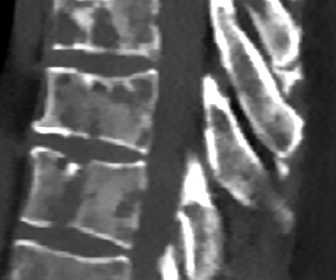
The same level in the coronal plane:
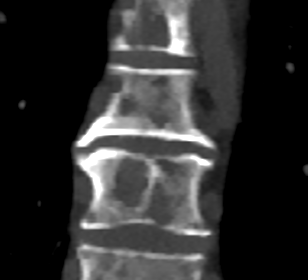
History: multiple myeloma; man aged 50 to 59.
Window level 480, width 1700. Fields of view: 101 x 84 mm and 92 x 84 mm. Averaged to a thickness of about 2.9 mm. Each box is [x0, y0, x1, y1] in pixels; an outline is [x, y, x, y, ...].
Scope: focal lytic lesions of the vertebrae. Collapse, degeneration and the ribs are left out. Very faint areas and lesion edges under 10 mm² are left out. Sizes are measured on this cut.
Sagittal and coronal CT close-ups of one vertebra, 40 keV virtual monoenergetic image; non-contrast, dual-layer spectral CT.
Region: thoracic spine.
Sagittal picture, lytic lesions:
- 1.2 x 0.9 cm focal osteolytic lesion, in 2 parts (size of the first), outline [61, 10, 69, 14, 85, 37, 79, 36, 69, 44, 48, 37, 51, 19] and outline [99, 7, 105, 8, 108, 12, 109, 20, 118, 36, 114, 46, 98, 46, 93, 40, 93, 14].
- 1.2 x 0.8 cm focal osteolytic lesion, in 3 parts (size of the first), outline [142, 79, 151, 85, 151, 95, 147, 100, 140, 99, 136, 107, 130, 108, 127, 103, 113, 99, 114, 87, 120, 85, 126, 91, 134, 92, 138, 90, 139, 81], outline [57, 91, 64, 92, 65, 98, 72, 102, 72, 122, 79, 125, 77, 130, 61, 123, 61, 115, 67, 111, 65, 104, 55, 96] and [87, 110, 99, 136].
- 0.4 x 0.3 cm focal osteolytic lesion, at [55, 75, 69, 84].
- 0.6 x 0.4 cm focal osteolytic lesion, at [214, 112, 226, 128].
- 1.8 x 1.0 cm focal osteolytic lesion, outline [81, 170, 85, 172, 86, 178, 82, 188, 84, 195, 76, 209, 76, 217, 66, 224, 54, 224, 45, 217, 48, 212, 48, 199, 59, 197, 64, 191, 63, 183, 76, 179].
- 1.0 x 0.5 cm focal osteolytic lesion, outline [132, 191, 140, 192, 141, 199, 132, 204, 131, 214, 116, 216, 113, 213, 124, 198, 123, 195].
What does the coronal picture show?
Partly shown focal osteolytic lesion, outline [143, 0, 154, 0, 151, 9, 155, 14, 162, 15, 167, 22, 165, 46, 126, 43, 129, 34, 135, 29].
0.7 x 0.5 cm focal osteolytic lesion, in 3 parts (size of the first), [119, 95, 137, 115], [149, 113, 168, 126] and [154, 92, 166, 110].
0.4 x 0.3 cm focal osteolytic lesion, at [153, 77, 167, 86].
1.5 x 1.0 cm focal osteolytic lesion, in 3 parts (size of the first), outline [124, 159, 144, 164, 147, 185, 141, 192, 141, 200, 136, 206, 127, 206, 113, 195, 116, 172], outline [157, 183, 161, 186, 161, 193, 170, 198, 168, 205, 173, 207, 171, 220, 159, 226, 146, 213] and [158, 161, 180, 174].
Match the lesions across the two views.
Sagittal [55, 75, 69, 84] matches coronal [153, 77, 167, 86]; AP 4 mm, transverse 4 mm, craniocaudal 3 mm.